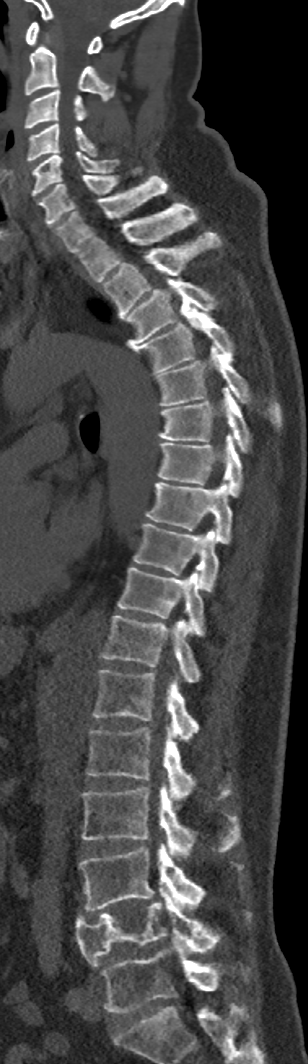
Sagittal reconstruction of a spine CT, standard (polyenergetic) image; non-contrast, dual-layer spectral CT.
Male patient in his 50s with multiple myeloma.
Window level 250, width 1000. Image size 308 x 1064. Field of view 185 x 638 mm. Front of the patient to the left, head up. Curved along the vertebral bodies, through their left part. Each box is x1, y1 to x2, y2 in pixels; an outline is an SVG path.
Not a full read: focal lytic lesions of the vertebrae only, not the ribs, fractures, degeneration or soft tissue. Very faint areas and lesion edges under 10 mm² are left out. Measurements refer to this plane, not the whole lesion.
The image shows C1 to L5.
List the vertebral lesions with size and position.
6 x 4 mm lytic lesion, at x1=41 y1=164 x2=49 y2=171. 5 x 3 mm lytic lesion, at x1=124 y1=292 x2=129 y2=298. Lytic lesion, 14 x 8 mm, at x1=86 y1=812 x2=100 y2=835. 12 x 5 mm lytic lesion, at x1=176 y1=919 x2=190 y2=935. Lytic lesion, 10 x 6 mm, at x1=135 y1=970 x2=150 y2=980.
Summary: five lytic lesions. Largest: 14 x 8 mm.